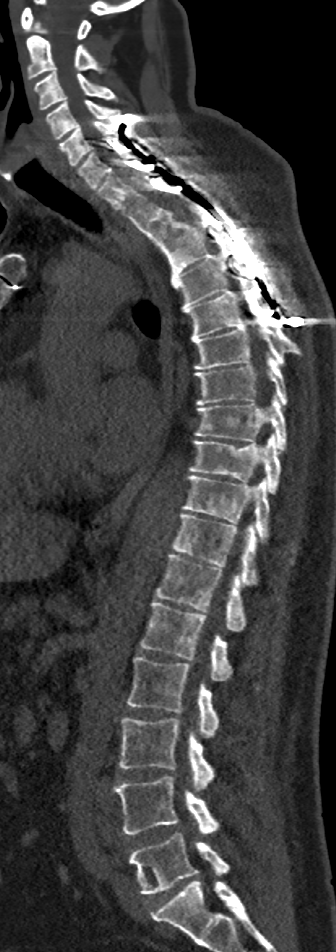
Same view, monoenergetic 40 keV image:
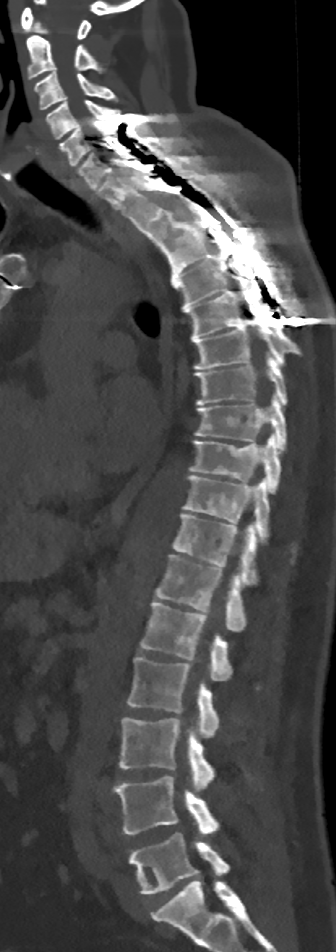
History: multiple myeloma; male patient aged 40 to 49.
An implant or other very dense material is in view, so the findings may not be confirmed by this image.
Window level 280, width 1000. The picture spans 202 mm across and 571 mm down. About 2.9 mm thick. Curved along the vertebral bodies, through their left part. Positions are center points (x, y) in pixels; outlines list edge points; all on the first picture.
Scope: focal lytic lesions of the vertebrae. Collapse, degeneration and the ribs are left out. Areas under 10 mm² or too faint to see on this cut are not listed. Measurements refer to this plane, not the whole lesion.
First image: sagittal CT reformat of the spine, standard (polyenergetic) image; low-dose technique without contrast.
Levels shown: C1 to L5.
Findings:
Lytic lesion, 6 mm, at center (243, 418). 6 mm lytic lesion, at center (218, 542). 13 mm lytic lesion, at center (150, 876).
Total: three lytic lesions. Largest: 13 mm.